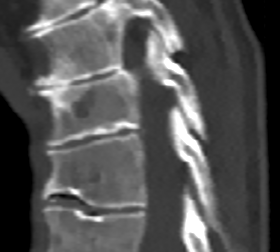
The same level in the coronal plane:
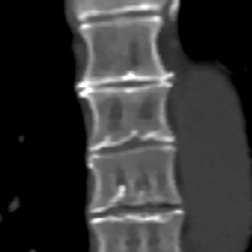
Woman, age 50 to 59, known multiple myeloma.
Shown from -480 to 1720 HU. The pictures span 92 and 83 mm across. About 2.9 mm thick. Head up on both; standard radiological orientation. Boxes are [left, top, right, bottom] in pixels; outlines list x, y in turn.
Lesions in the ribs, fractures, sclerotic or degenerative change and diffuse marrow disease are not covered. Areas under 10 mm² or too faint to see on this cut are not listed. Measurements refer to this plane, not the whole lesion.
Sagittal and coronal CT close-ups of one vertebra, 40 keV virtual monoenergetic image; low-dose, no contrast.
The pictures show the thoracic spine.
The pictures are centered on T6. Neighbors in view: T4, T5, T7 and T8.
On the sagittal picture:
10 x 6 mm focal osteolytic lesion, at [74, 91, 94, 117]. 10 x 5 mm focal osteolytic lesion, at [71, 170, 100, 184].
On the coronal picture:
8 x 4 mm focal osteolytic lesion, at [131, 44, 142, 66]. 10 x 4 mm focal osteolytic lesion, at [108, 100, 121, 130]. 8 x 5 mm focal osteolytic lesion, at [137, 98, 153, 119]. 4 x 3 mm focal osteolytic lesion, at [116, 170, 124, 183]. Partly visible focal osteolytic lesion, at [125, 226, 139, 251]. 9 x 3 mm focal osteolytic lesion, at [149, 224, 158, 250].
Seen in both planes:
Sagittal [74, 91, 94, 117] matches coronal [137, 98, 153, 119]; AP 7 mm, transverse 5 mm, craniocaudal 9 mm.